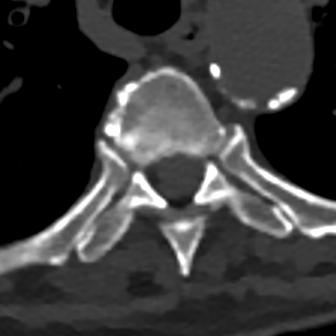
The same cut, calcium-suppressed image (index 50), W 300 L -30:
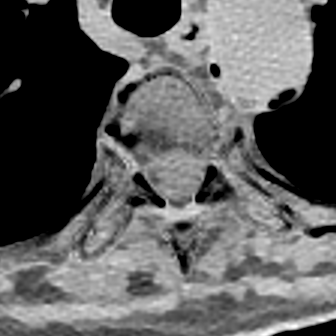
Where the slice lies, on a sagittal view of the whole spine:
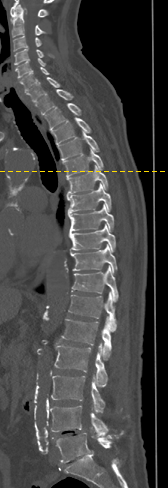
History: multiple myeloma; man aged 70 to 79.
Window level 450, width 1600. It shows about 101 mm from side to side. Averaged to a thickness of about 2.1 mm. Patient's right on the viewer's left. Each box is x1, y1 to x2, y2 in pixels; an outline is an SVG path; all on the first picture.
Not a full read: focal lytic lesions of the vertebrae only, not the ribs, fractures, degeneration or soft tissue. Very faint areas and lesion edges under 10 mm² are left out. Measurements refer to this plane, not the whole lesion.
First image: transverse CT image centered on the spine, monoenergetic 40 keV image; low-dose technique without contrast.
The slice cuts parts of T5 and T6.
Spine lesions on this image:
No lytic lesion was outlined on this cut.